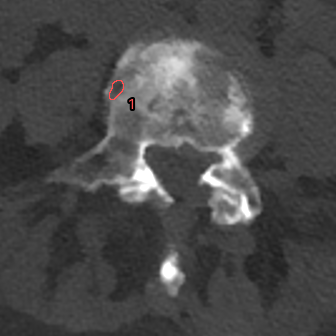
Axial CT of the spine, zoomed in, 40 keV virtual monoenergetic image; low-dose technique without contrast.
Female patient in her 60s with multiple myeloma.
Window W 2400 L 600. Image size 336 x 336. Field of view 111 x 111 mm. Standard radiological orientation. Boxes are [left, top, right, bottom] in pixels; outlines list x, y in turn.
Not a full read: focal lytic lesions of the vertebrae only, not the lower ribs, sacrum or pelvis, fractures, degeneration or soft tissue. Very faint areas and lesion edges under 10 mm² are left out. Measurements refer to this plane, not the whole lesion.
The slice lies in the lumbar spine.
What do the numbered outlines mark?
1. Lytic lesion, 0.6 x 0.3 cm, at [110, 81, 122, 98].